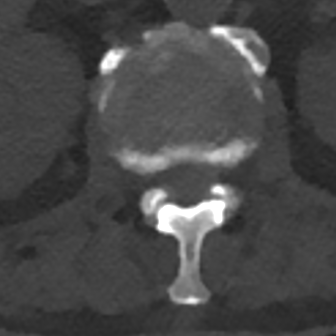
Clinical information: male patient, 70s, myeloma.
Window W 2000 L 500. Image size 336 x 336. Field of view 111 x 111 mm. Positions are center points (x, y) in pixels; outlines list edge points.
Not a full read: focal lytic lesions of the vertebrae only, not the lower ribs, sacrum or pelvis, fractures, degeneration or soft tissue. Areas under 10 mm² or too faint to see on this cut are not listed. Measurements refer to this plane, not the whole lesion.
Transverse CT image centered on the spine, virtual monoenergetic reconstruction at 40 keV; low-dose, no contrast.
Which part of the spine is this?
Region: lumbar spine.
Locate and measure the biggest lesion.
No focal lytic lesion is marked on this image.